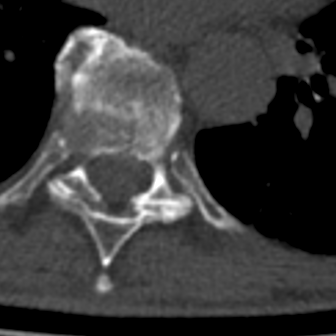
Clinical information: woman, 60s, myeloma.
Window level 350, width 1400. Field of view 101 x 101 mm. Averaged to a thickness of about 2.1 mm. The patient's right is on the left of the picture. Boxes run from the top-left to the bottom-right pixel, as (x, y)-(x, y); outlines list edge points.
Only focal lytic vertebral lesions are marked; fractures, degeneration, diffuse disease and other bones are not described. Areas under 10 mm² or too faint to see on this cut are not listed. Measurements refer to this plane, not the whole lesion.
Transverse CT image centered on the spine, standard (polyenergetic) image; unenhanced low-dose dual-energy scan.
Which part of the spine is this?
Region: thoracic spine.
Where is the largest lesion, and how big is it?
No lytic lesion was outlined on this cut.